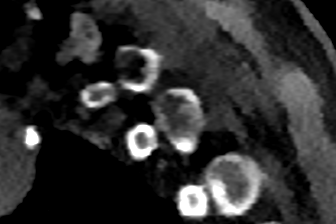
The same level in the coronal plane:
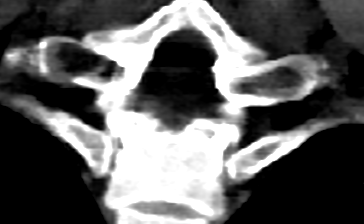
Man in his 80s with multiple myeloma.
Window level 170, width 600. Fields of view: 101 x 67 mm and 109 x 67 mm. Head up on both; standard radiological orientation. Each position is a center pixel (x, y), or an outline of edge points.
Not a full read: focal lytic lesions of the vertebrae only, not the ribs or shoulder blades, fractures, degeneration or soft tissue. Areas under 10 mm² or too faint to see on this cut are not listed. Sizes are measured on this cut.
Spine CT, one level in sagittal and coronal reformats, monoenergetic 40 keV image; unenhanced low-dose dual-energy scan.
Region: cervical and thoracic spine.
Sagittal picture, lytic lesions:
- 7 x 5 mm focal lytic lesion, at center (134, 66).
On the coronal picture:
13 x 7 mm focal lytic lesion, at center (80, 60).
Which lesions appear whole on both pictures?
The lesion at center (134, 66) (sagittal) is the one at center (80, 60) (coronal): 6 mm front to back, 13 mm side to side, 7 mm tall.